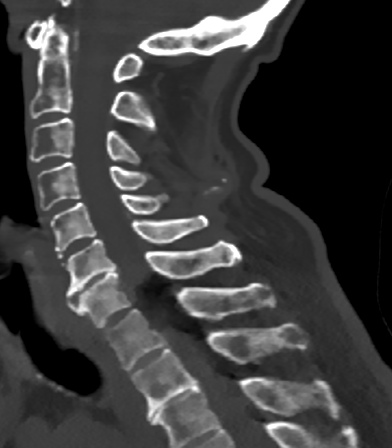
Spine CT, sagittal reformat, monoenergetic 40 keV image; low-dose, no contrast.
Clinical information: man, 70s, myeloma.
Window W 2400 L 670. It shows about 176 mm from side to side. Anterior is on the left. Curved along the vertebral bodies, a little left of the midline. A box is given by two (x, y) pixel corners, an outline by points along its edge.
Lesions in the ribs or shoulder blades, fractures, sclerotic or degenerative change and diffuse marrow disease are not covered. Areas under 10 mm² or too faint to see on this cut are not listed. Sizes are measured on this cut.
The image shows C1 to T4.
Levels:
C1: (25, 16)-(142, 82)
C2: (29, 24)-(154, 128)
C3: (29, 118)-(139, 164)
C4: (38, 162)-(150, 209)
C5: (51, 195)-(167, 256)
C6: (64, 215)-(206, 295)
C7: (70, 241)-(241, 327)
T1: (105, 284)-(273, 369)
T2: (131, 323)-(306, 417)
T3: (152, 377)-(339, 447)
T4: (197, 421)-(356, 447)
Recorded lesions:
| Label | Size on this cut | Position |
|---|---|---|
| focal lytic lesion | 13 x 9 mm | (44, 61)-(63, 87) |
| focal lytic lesion | 4 x 3 mm | (51, 36)-(58, 43) |
| focal lytic lesion | 14 x 8 mm | (36, 128)-(54, 155) |
| focal lytic lesion | 14 x 6 mm | (42, 174)-(56, 205) |
| focal lytic lesion | 4 x 3 mm | (55, 220)-(63, 226) |
| focal lytic lesion | 7 x 5 mm | (150, 386)-(165, 396) |